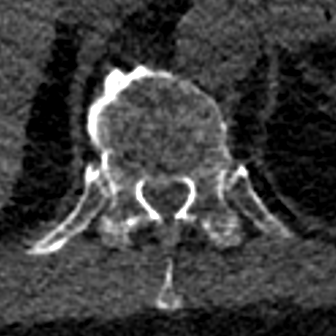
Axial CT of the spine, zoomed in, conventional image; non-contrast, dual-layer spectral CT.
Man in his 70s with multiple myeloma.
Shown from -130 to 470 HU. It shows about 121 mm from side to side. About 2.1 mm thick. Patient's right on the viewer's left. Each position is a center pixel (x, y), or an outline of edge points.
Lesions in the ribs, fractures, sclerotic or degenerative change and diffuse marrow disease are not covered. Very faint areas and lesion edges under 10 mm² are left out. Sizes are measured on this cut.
Region: thoracic spine.
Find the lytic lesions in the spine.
| Label | Size on this cut | Position |
|---|---|---|
| osteolytic lesion | 0.6 x 0.4 cm | center (125, 160) |
| osteolytic lesion | 1.2 x 0.7 cm | center (174, 98) |
| osteolytic lesion | 0.8 x 0.4 cm | center (205, 205) |